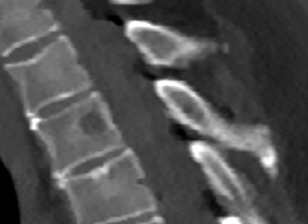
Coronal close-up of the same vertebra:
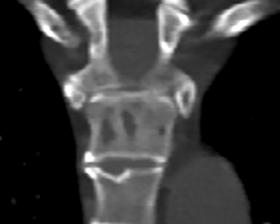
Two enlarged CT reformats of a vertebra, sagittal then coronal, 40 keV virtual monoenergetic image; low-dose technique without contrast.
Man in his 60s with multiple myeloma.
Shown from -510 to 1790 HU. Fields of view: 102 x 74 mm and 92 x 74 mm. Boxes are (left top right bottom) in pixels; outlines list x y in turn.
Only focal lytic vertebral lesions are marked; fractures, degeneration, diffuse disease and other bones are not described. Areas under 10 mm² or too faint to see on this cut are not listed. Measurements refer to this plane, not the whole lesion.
Region: thoracic spine.
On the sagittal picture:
Focal osteolytic lesion, 0.9 x 0.7 cm, at (80 112 105 134).
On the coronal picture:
Focal osteolytic lesion, 0.8 x 0.4 cm, at (100 119 114 143).
Focal osteolytic lesion, 0.9 x 0.4 cm, at (121 110 137 136).
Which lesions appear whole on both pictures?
The lesion at (80 112 105 134) (sagittal) is the one at (121 110 137 136) (coronal): 8 mm front to back, 5 mm side to side, 9 mm tall.